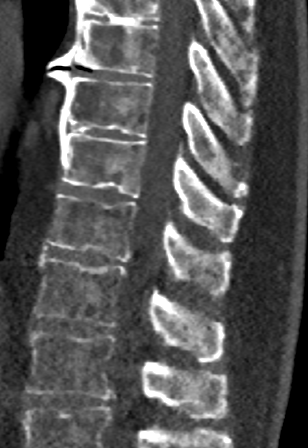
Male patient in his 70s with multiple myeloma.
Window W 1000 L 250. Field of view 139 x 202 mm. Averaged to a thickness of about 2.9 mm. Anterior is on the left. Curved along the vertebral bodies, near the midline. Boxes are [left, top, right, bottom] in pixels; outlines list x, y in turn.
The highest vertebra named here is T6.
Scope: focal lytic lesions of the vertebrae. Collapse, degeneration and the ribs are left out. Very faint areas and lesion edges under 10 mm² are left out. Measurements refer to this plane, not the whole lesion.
Spine CT, sagittal reformat, standard (polyenergetic) image; unenhanced low-dose dual-energy scan.
Vertebrae in view: T6 to L2.
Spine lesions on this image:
Partly visible lytic lesion, at [110, 0, 122, 12]. 20 x 13 mm lytic lesion, outline [96, 26, 105, 28, 119, 26, 122, 29, 122, 42, 118, 45, 122, 52, 122, 58, 116, 64, 110, 64, 110, 50, 114, 42, 105, 37, 95, 39, 92, 31]; about 40 HU inside. 6 x 5 mm lytic lesion, at [142, 35, 153, 47]. 17 x 12 mm lytic lesion, at [73, 83, 102, 119]; about 20 HU inside. 5 x 4 mm lytic lesion, at [112, 173, 121, 183]. 8 x 4 mm lytic lesion, at [69, 202, 79, 219]. 8 x 3 mm lytic lesion, at [104, 210, 120, 217]. Lytic lesion, 6 x 3 mm, at [69, 307, 76, 317]. Lytic lesion, 9 x 5 mm, at [90, 347, 107, 357].
Summary: nine lytic lesions.